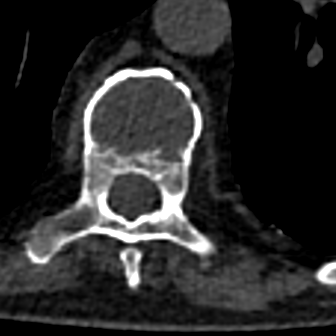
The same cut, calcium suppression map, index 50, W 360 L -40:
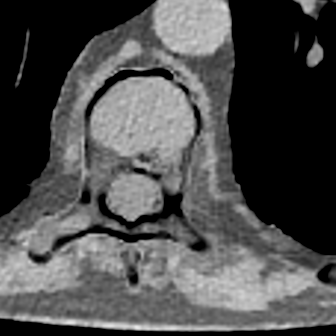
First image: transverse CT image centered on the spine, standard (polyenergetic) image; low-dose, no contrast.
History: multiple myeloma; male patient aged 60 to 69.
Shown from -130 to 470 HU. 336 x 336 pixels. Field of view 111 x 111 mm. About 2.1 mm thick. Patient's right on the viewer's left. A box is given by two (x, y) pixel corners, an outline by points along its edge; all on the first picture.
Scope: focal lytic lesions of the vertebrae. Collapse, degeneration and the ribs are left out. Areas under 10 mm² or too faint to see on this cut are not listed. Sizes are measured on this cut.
Region: thoracic spine.
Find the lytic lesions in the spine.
Focal lytic lesion, 34 x 28 mm, outline (130, 77) (160, 77) (184, 95) (193, 116) (193, 134) (176, 148) (180, 161) (160, 158) (159, 147) (124, 156) (94, 137) (94, 107); attenuation near 20 HU.